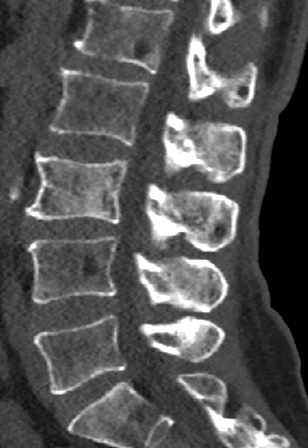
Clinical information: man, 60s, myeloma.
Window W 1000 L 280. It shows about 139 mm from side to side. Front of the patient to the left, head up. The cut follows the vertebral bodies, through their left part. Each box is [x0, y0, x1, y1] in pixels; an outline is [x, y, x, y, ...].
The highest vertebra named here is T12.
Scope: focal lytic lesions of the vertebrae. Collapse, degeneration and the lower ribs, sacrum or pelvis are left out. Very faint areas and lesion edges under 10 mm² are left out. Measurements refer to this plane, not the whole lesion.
Sagittal CT reformat of the spine, conventional image; non-contrast, dual-layer spectral CT.
Levels shown: T12 to L5.
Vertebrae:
T12: [172, 0, 265, 34]
L1: [73, 0, 257, 107]
L2: [49, 69, 246, 181]
L3: [25, 153, 237, 251]
L4: [28, 237, 226, 311]
L5: [34, 315, 224, 393]
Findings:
[{"label": "lytic lesion", "size": "6 by 4 mm", "location": "[95, 28, 107, 36]"},
{"label": "lytic lesion", "size": "10 by 6 mm", "location": "[134, 39, 148, 59]", "density": "mean about -10 HU"},
{"label": "lytic lesion", "size": "7 by 5 mm", "location": "[214, 223, 224, 237]"},
{"label": "lytic lesion", "size": "9 by 7 mm", "location": "[82, 256, 98, 276]", "density": "mean about -40 HU"}]